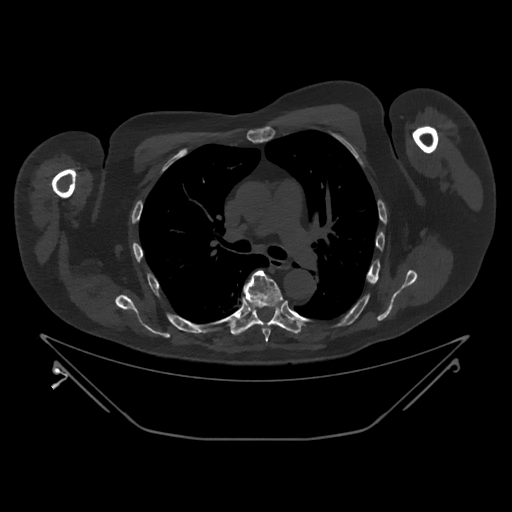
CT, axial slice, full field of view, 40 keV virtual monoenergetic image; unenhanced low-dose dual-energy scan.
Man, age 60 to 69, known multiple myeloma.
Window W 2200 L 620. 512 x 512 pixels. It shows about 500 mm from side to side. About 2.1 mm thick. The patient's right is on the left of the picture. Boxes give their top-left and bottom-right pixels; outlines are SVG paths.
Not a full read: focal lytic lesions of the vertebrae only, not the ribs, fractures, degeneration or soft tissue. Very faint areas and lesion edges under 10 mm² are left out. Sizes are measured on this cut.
Region: thoracic spine.
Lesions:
Focal osteolytic lesion, 1.4 x 0.6 cm, at x1=250 y1=286 x2=263 y2=292. 0.5 x 0.4 cm focal osteolytic lesion, at x1=269 y1=282 x2=273 y2=285.
In all, two focal osteolytic lesions on this image. The largest measures 1.4 x 0.6 cm.